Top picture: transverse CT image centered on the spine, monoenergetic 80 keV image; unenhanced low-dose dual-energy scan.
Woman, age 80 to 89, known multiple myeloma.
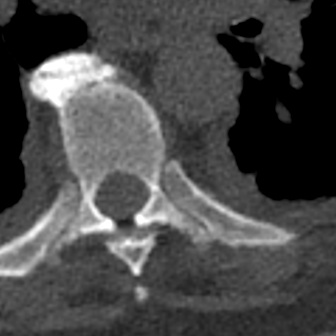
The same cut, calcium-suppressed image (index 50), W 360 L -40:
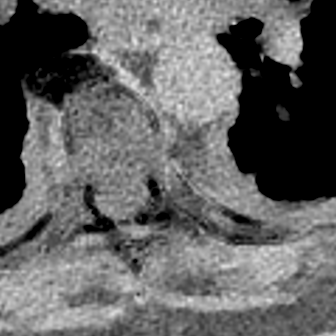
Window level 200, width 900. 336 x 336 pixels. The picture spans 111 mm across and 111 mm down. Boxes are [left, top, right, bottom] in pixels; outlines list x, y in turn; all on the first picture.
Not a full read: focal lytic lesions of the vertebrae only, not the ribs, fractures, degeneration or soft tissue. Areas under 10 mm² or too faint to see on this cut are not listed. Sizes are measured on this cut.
Region: thoracic spine.
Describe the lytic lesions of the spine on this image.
No focal lytic lesion is marked on this image.